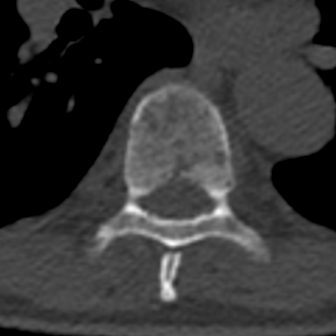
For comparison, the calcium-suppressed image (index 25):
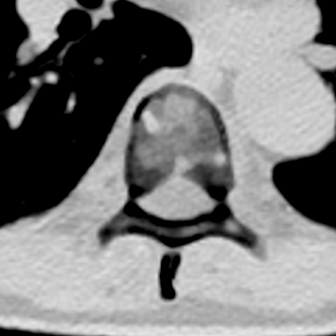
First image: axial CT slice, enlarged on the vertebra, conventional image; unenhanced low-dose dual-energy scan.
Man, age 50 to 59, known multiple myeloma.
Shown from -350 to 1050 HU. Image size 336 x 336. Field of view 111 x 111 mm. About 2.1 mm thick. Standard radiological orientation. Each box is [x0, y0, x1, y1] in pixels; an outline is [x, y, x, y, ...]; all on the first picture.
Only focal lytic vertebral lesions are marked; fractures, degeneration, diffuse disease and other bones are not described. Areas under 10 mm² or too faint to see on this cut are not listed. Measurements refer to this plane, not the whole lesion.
The slice lies in the thoracic spine.
Levels in the slice: T7 and T8.
The vertebra's cross-section is at [94, 83, 266, 256].
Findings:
Focal osteolytic lesion, 8 x 4 mm, at [141, 110, 157, 130]. 7 x 4 mm focal osteolytic lesion, at [172, 157, 188, 177].
In all, two focal osteolytic lesions on this image.